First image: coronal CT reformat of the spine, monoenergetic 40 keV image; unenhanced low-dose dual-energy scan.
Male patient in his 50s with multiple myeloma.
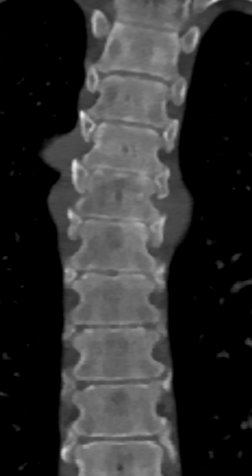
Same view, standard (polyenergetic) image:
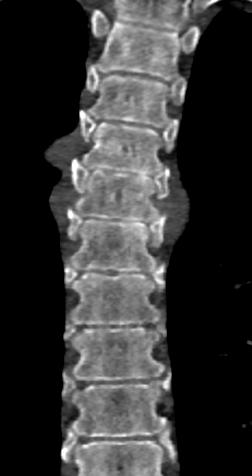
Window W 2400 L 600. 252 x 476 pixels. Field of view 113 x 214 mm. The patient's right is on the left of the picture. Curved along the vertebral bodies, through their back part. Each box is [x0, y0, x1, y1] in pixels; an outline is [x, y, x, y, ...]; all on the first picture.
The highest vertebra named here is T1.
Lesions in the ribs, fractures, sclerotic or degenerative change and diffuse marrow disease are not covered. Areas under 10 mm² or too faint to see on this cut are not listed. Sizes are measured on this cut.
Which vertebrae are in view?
Vertebrae in view: T1 to T10.
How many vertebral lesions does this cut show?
Two focal osteolytic lesions.
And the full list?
- 9 by 6 mm focal osteolytic lesion, at [109, 40, 121, 58].
- 7 by 5 mm focal osteolytic lesion, at [107, 87, 118, 101].